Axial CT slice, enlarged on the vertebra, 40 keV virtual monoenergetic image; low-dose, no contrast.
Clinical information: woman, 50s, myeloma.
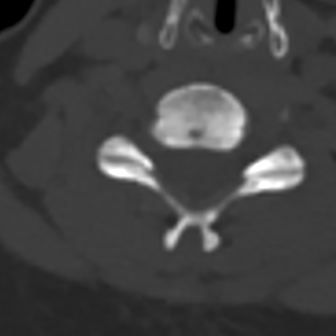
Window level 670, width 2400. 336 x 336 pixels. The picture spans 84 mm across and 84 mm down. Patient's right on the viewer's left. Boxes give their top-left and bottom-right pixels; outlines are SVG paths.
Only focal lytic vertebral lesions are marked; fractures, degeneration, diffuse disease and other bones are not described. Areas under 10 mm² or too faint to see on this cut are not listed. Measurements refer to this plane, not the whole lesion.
Region: cervical spine.
Levels in the slice: C5 and C6.
Recorded lesions:
No lytic lesion is recorded on this cut.